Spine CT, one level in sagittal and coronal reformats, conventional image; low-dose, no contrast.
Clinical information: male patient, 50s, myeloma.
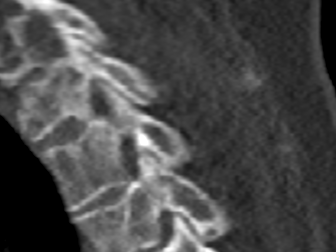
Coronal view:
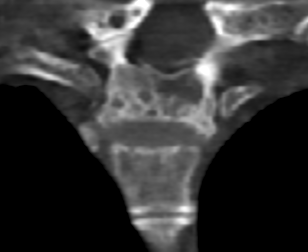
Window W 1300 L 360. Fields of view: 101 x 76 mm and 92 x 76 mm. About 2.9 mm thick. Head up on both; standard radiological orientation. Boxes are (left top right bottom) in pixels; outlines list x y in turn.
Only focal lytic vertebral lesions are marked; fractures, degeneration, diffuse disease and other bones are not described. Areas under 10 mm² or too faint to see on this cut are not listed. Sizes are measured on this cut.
Region: thoracic spine.
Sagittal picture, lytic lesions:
Focal osteolytic lesion, 13 x 8 mm, outline (33 16 44 19 58 40 58 48 53 53 50 53 48 47 27 39 27 23); mean about 20 HU.
Focal osteolytic lesion, 6 x 4 mm, at (37 96 54 112).
Focal osteolytic lesion, 7 x 4 mm, at (56 152 71 174).
Focal osteolytic lesion, 6 x 3 mm, at (131 226 149 236).
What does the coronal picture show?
- Focal osteolytic lesion, 14 x 8 mm, outline (182 74 189 75 202 93 195 103 174 93 165 95 157 89 157 84 163 79 175 78); mean about 10 HU.
- Focal osteolytic lesion, 6 x 5 mm, at (121 151 136 171).
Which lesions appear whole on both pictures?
Sagittal (27 16 58 53) matches coronal (157 74 202 103); AP 9 mm, transverse 14 mm, craniocaudal 11 mm.
Sagittal (56 152 71 174) matches coronal (121 151 136 171); AP 5 mm, transverse 5 mm, craniocaudal 7 mm.